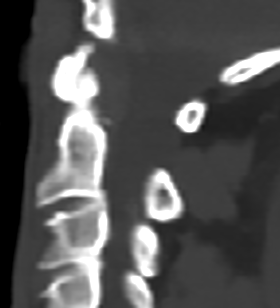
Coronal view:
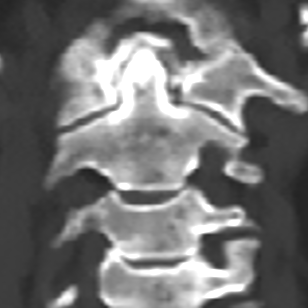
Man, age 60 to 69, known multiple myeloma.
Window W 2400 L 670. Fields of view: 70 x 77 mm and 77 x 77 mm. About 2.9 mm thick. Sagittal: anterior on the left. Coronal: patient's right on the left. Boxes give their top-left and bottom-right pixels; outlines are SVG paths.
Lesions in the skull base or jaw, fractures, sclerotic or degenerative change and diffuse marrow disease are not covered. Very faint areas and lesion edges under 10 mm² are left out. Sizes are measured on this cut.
Sagittal and coronal CT close-ups of one vertebra, monoenergetic 40 keV image; unenhanced low-dose dual-energy scan.
The pictures show the cervical spine.
Centered on C2. Neighbors in view: C1, C3 and C4.
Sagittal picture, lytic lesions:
No focal lytic lesion is marked on this image.
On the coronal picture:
No lytic lesion is recorded on this cut.